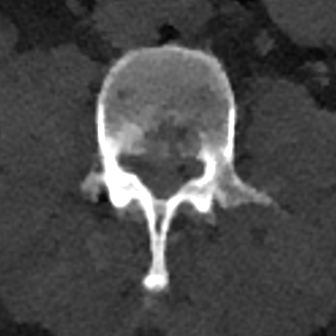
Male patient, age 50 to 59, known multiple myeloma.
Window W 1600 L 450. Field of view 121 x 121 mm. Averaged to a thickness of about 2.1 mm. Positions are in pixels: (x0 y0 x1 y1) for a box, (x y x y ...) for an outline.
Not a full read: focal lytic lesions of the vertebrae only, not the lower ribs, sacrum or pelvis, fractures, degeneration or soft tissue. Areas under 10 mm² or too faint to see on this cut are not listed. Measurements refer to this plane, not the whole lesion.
Axial CT slice, enlarged on the vertebra, 40 keV virtual monoenergetic image; non-contrast, dual-layer spectral CT.
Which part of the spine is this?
The slice lies in the lumbar spine.
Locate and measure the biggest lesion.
- Focal osteolytic lesion, 12 x 7 mm, at (158 122 190 141).